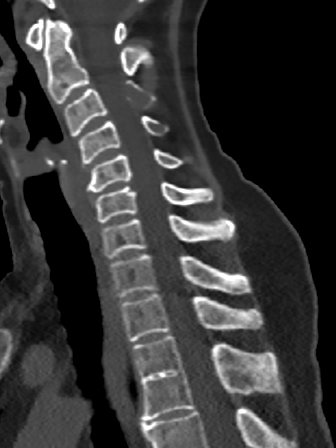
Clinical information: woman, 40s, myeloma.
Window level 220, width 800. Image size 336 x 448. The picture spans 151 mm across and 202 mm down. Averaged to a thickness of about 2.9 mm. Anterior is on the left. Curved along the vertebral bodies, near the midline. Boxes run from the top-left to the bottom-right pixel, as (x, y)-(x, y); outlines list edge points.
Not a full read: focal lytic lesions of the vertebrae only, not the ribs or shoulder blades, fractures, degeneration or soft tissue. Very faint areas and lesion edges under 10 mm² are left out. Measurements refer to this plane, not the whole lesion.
Sagittal reconstruction of a spine CT, 80 keV virtual monoenergetic image; unenhanced low-dose dual-energy scan.
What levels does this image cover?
Levels shown: C1 to T5.
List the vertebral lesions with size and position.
0.4 x 0.3 cm osteolytic lesion, at (102, 129)-(110, 136).
0.5 x 0.4 cm osteolytic lesion, at (113, 162)-(123, 172).
0.6 x 0.4 cm osteolytic lesion, at (115, 233)-(125, 244).
0.6 x 0.4 cm osteolytic lesion, at (126, 269)-(134, 281).